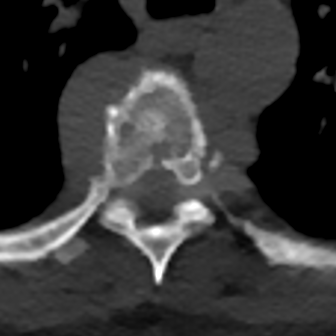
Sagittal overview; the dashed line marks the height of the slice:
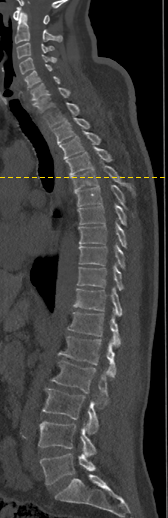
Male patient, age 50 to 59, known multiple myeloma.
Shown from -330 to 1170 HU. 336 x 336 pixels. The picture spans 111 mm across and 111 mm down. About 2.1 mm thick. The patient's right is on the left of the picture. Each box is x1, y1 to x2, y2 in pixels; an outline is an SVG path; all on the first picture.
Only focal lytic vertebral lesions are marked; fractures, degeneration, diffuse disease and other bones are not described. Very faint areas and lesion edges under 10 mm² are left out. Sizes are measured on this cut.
Top picture: spine CT, axial close-up, monoenergetic 40 keV image; unenhanced low-dose dual-energy scan.
The slice cuts parts of T5 and T6.
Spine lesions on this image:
- 8 by 6 mm focal osteolytic lesion, at x1=147 y1=140 x2=170 y2=162.